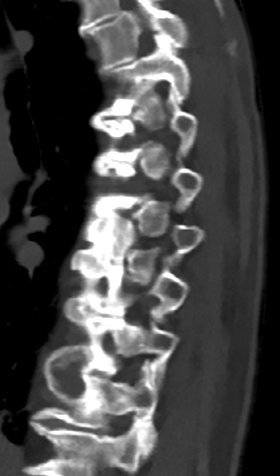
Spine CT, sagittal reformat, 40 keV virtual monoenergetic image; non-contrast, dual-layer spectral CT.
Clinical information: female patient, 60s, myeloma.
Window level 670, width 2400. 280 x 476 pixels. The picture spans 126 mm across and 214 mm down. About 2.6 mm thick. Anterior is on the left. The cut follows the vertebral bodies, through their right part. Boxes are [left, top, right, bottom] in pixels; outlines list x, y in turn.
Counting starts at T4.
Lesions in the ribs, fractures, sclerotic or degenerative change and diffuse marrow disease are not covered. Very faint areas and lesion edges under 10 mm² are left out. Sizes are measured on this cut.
Levels shown: T4 to L1.
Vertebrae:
T4: [81, 0, 158, 28]; T5: [89, 0, 187, 67]; T6: [94, 37, 189, 123]; T7: [96, 93, 196, 166]; T8: [88, 163, 202, 233]; T9: [73, 214, 204, 265]; T10: [68, 262, 187, 316]; T11: [52, 306, 177, 381]; T12: [34, 358, 157, 455]; L1: [24, 419, 142, 475]
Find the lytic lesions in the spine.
2.0 x 1.3 cm focal osteolytic lesion, at [51, 359, 83, 397].
In all, one focal osteolytic lesion on this image.